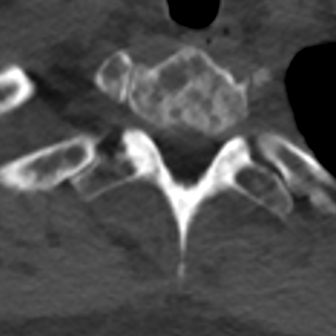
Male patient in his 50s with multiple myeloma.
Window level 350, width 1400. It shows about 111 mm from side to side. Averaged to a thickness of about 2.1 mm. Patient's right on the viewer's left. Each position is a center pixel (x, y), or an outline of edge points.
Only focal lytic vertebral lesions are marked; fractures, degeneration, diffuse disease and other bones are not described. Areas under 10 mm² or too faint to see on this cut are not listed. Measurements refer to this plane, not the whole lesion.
Axial CT of the spine, zoomed in, conventional image; non-contrast, dual-layer spectral CT.
Region: thoracic spine.
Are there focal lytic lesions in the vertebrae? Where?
| Finding | Size | Location |
|---|---|---|
| focal lytic lesion | 16 by 8 mm, about 50 HU inside | outline (196, 57) (203, 61) (205, 68) (198, 74) (191, 71) (176, 91) (170, 91) (161, 82) (163, 70) (180, 63) (187, 63) |
| focal lytic lesion | 15 by 6 mm, about 140 HU inside | outline (191, 89) (197, 90) (201, 97) (211, 99) (211, 111) (217, 116) (215, 126) (210, 125) (210, 118) (201, 105) (187, 96) |